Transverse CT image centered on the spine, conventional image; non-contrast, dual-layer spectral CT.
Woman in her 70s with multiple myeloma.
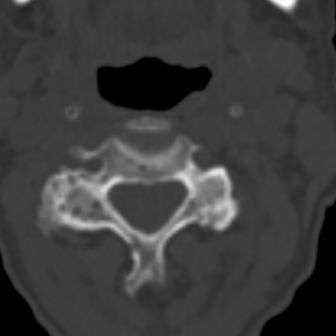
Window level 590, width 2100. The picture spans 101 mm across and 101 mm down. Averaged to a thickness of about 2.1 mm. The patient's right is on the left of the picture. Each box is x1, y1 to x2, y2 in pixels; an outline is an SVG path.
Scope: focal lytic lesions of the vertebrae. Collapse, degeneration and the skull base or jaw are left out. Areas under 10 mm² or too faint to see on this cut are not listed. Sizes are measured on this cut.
Cervical spine.
The vertebra's cross-section is at x1=39 y1=136 x2=236 y2=294.
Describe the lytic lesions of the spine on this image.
No lytic lesion is recorded on this cut.